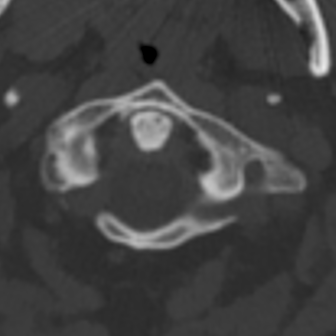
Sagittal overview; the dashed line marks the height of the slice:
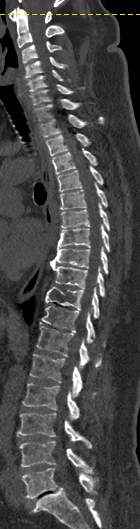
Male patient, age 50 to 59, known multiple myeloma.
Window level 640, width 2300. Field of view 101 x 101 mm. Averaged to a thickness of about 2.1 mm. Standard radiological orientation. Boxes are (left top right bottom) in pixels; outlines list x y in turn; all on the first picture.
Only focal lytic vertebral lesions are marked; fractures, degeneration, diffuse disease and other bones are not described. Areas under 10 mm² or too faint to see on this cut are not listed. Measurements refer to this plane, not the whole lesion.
First image: axial CT of the spine, zoomed in, virtual monoenergetic reconstruction at 80 keV; low-dose technique without contrast.
Levels in the slice: C1 and C2.
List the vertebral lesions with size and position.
No lytic lesion was outlined on this cut.